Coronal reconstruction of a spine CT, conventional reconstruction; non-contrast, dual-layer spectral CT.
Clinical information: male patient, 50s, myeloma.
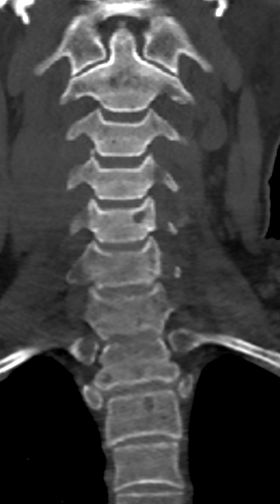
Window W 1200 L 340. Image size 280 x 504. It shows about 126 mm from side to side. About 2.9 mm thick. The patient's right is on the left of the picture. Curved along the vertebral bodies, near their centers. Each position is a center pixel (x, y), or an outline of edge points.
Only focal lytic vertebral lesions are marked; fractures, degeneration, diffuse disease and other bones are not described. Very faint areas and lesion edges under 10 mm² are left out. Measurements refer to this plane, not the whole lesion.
The image shows C1 to T4.
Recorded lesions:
Focal osteolytic lesion, 6 x 4 mm, at center (139, 217). Focal osteolytic lesion, 8 x 3 mm, at center (158, 304). 6 x 4 mm focal osteolytic lesion, at center (148, 403).
Summary: three focal osteolytic lesions. Largest: 8 x 3 mm.